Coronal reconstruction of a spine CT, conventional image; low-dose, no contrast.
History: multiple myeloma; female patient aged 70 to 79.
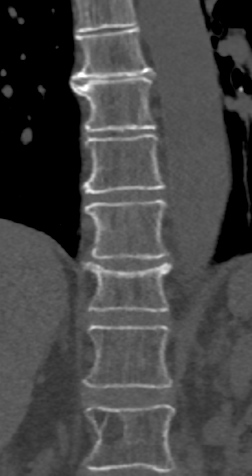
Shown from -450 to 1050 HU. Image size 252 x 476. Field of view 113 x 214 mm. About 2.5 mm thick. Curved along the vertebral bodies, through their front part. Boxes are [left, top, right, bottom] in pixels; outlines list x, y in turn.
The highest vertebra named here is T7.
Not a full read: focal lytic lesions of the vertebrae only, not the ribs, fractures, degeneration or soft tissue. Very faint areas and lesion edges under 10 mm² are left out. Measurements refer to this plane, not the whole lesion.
The image shows T7 to L2.
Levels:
T7: [76, 0, 135, 30]
T8: [73, 30, 150, 78]
T9: [72, 78, 155, 131]
T10: [83, 135, 163, 192]
T11: [85, 200, 166, 258]
T12: [83, 263, 170, 311]
L1: [83, 326, 172, 388]
L2: [83, 405, 175, 472]
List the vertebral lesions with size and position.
Partly shown osteolytic lesion, at [94, 0, 110, 19].
1.4 x 0.9 cm osteolytic lesion, at [109, 40, 129, 67].
1.7 x 0.7 cm osteolytic lesion, at [103, 150, 121, 185].
1.3 x 0.6 cm osteolytic lesion, at [142, 208, 154, 236].
0.9 x 0.4 cm osteolytic lesion, at [132, 279, 142, 298].
1.6 x 0.9 cm osteolytic lesion, in 3 parts (size of the first), [103, 414, 122, 449], [94, 411, 105, 424] and [140, 420, 150, 439].